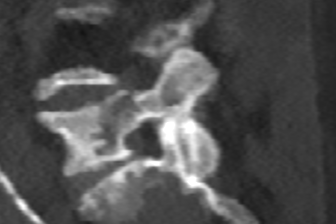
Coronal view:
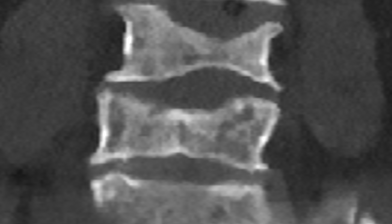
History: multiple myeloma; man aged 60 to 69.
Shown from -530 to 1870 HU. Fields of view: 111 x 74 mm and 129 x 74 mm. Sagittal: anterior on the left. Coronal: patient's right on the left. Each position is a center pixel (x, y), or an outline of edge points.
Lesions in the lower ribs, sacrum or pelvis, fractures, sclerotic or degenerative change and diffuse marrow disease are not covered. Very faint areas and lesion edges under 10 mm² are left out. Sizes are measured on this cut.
Spine CT, one level in sagittal and coronal reformats, 40 keV virtual monoenergetic image; low-dose technique without contrast.
Lumbar spine.
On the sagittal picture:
Focal lytic lesion, 8 x 6 mm, at center (103, 136).
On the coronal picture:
Focal lytic lesion, 9 x 4 mm, at center (114, 134).
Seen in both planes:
Sagittal center (103, 136) matches coronal center (114, 134); AP 6 mm, transverse 5 mm, craniocaudal 8 mm.